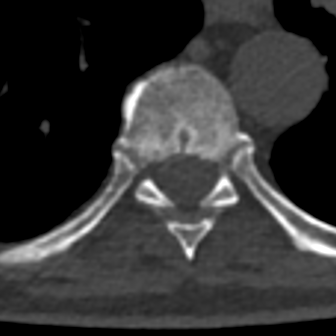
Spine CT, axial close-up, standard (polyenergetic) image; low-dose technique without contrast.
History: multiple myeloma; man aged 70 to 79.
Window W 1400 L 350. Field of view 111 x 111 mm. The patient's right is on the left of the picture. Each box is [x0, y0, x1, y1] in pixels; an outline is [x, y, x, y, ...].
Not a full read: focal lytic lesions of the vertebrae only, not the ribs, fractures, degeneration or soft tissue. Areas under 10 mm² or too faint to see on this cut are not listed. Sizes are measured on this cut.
Thoracic spine.
Vertebra: [121, 64, 243, 257].
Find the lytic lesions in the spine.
No lytic lesion was outlined on this cut.